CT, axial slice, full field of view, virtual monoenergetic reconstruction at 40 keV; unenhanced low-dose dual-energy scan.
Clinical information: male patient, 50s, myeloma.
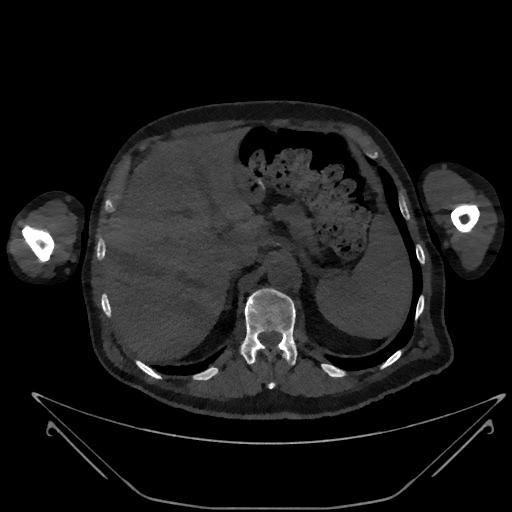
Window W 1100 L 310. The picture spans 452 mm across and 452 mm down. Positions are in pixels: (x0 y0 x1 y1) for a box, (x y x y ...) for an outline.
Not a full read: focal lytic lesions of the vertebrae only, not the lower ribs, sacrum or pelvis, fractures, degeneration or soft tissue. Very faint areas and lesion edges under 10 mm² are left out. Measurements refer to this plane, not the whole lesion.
The slice lies in the lumbar spine.
This is L1.
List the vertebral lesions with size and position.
No lytic lesion was outlined on this cut.